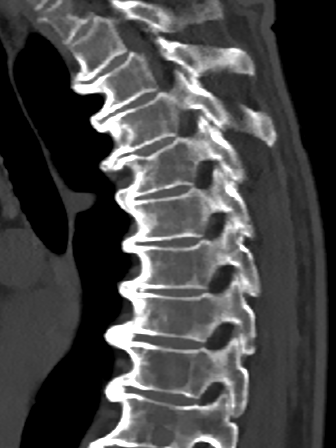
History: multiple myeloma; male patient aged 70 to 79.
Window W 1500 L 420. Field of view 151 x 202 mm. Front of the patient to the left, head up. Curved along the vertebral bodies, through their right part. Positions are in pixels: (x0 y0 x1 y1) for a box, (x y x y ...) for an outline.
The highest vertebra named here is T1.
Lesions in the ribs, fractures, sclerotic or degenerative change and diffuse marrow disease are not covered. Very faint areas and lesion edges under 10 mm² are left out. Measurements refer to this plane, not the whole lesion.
Sagittal reconstruction of a spine CT, 40 keV virtual monoenergetic image; non-contrast, dual-layer spectral CT.
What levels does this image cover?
The image shows T1 to T10.
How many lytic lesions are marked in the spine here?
One lytic lesion.
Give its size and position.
Lytic lesion, 10 mm, at (152 425 172 445).